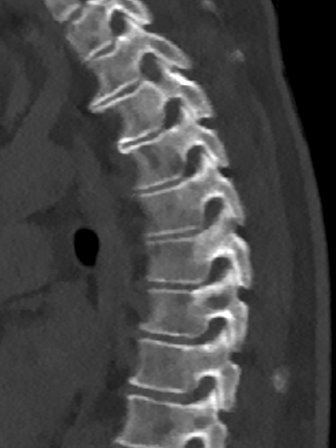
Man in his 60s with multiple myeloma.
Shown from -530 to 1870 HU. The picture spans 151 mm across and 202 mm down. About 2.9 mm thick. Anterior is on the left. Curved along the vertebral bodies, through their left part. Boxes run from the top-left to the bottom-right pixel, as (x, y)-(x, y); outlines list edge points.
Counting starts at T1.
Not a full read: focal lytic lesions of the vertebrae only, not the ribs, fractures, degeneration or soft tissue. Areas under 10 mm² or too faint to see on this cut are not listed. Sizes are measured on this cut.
Sagittal CT reformat of the spine, monoenergetic 40 keV image; unenhanced low-dose dual-energy scan.
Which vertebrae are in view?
The image shows T1 to T10.
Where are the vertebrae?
T1: (46, 0)-(79, 21); T2: (66, 0)-(149, 60); T3: (90, 20)-(240, 105); T4: (99, 65)-(210, 144); T5: (120, 107)-(227, 188); T6: (138, 154)-(245, 235); T7: (146, 209)-(251, 287); T8: (140, 269)-(247, 350); T9: (131, 329)-(240, 410); T10: (116, 391)-(226, 447)
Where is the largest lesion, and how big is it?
12 x 5 mm osteolytic lesion, at (140, 146)-(159, 168).
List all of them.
6 x 4 mm osteolytic lesion, at (54, 2)-(65, 14).
6 x 4 mm osteolytic lesion, at (84, 39)-(97, 48).
4 x 4 mm osteolytic lesion, at (109, 80)-(118, 89).
12 x 5 mm osteolytic lesion, at (140, 146)-(159, 168).
7 x 5 mm osteolytic lesion, at (169, 157)-(184, 172).
6 x 5 mm osteolytic lesion, at (150, 242)-(160, 254).
7 x 5 mm osteolytic lesion, at (176, 294)-(190, 304).
8 x 4 mm osteolytic lesion, at (144, 357)-(153, 373).
10 x 7 mm osteolytic lesion, at (153, 421)-(172, 439).